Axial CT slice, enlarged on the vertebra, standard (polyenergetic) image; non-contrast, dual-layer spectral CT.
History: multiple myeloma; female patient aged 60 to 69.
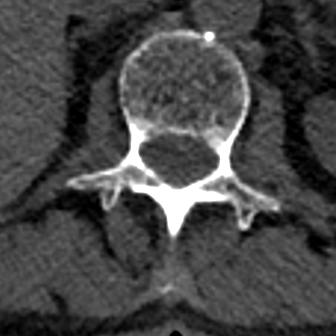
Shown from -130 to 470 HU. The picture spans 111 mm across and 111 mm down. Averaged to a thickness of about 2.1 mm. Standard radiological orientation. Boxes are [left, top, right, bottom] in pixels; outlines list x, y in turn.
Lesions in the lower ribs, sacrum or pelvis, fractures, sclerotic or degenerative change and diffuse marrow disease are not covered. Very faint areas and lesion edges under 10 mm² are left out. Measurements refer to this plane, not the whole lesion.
Lumbar spine.
Recorded lesions:
[{"label": "focal osteolytic lesion", "size": "8 by 5 mm", "location": "[153, 90, 174, 105]"},
{"label": "focal osteolytic lesion", "size": "5 by 4 mm", "location": "[215, 69, 229, 82]"}]